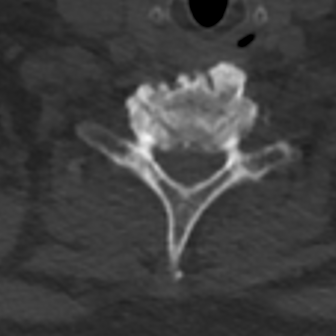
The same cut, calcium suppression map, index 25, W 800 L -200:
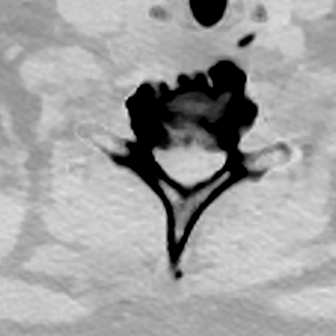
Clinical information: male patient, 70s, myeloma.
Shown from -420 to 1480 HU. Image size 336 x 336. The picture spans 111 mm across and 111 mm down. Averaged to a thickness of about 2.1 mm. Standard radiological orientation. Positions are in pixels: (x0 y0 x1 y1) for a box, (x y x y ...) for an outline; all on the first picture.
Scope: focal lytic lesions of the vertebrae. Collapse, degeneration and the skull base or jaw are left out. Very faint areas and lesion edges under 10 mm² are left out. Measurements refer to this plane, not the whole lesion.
Top picture: axial CT slice, enlarged on the vertebra, conventional image; unenhanced low-dose dual-energy scan.
The slice lies in the cervical spine.
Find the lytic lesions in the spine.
No focal lytic lesion is marked on this image.